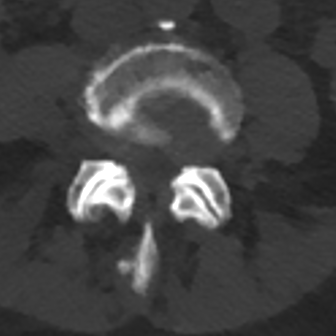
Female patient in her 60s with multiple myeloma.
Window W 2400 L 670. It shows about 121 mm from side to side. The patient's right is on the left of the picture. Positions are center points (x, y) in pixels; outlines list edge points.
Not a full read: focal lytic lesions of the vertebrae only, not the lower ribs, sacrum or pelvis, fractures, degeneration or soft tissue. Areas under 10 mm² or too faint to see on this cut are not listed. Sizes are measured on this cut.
Axial CT slice, enlarged on the vertebra, 40 keV virtual monoenergetic image; non-contrast, dual-layer spectral CT.
Region: lumbar spine.
Levels in the slice: L4 and L5.
Lesions:
| Label | Size on this cut | Position |
|---|---|---|
| lytic lesion | 8 x 4 mm | center (198, 66) |